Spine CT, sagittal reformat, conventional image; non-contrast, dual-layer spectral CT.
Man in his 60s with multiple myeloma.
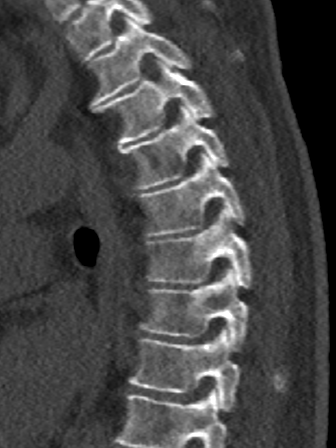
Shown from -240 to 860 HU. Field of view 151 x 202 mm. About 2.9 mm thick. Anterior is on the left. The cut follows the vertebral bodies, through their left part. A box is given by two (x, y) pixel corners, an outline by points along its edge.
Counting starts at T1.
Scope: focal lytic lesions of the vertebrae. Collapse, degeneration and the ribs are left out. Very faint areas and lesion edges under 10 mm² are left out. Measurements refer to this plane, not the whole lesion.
Levels shown: T1 to T10.
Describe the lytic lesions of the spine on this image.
- 6 mm lytic lesion, at (54, 2)-(65, 14).
- 6 mm lytic lesion, at (84, 39)-(97, 48).
- 4 mm lytic lesion, at (109, 80)-(118, 89).
- 12 mm lytic lesion, at (140, 146)-(159, 168).
- 7 mm lytic lesion, at (169, 157)-(184, 172).
- 6 mm lytic lesion, at (150, 242)-(160, 254).
- 7 mm lytic lesion, at (176, 294)-(190, 304).
- 8 mm lytic lesion, at (144, 357)-(153, 373).
- 10 mm lytic lesion, at (153, 421)-(172, 439).